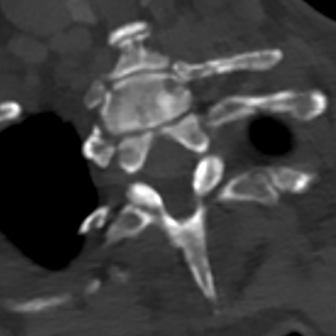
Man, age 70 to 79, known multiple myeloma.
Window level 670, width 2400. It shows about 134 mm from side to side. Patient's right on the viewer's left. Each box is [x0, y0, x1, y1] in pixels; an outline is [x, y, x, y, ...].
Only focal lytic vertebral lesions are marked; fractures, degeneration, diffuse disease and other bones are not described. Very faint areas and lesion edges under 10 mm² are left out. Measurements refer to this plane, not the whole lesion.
Axial CT of the spine, zoomed in, virtual monoenergetic reconstruction at 40 keV; low-dose technique without contrast.
The slice lies in the cervical and thoracic spine.
The slice cuts parts of C7, T1, T2 and T3.
Spine lesions on this image:
6 x 5 mm osteolytic lesion, at [163, 79, 178, 92].
Summary: one osteolytic lesion.